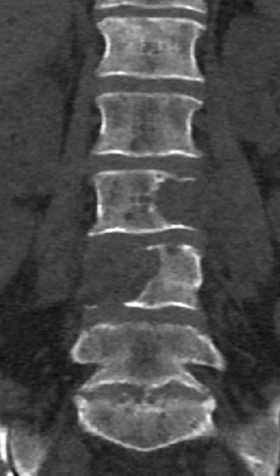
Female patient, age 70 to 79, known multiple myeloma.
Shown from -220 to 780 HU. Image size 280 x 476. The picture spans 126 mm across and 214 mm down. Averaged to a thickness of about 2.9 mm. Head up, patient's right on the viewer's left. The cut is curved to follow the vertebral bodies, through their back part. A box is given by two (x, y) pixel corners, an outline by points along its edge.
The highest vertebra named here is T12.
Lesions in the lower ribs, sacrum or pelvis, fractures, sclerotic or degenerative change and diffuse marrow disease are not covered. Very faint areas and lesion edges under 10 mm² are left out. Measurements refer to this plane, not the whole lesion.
Coronal CT reformat of the spine, standard (polyenergetic) image; unenhanced low-dose dual-energy scan.
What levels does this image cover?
Levels shown: T12 to L5.
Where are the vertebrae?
T12: (95, 0)-(205, 12); L1: (95, 17)-(205, 81); L2: (93, 93)-(202, 157); L3: (89, 169)-(193, 234); L4: (95, 245)-(203, 309); L5: (71, 322)-(224, 389)
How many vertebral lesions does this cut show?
Three focal lytic lesions.
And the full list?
- Focal lytic lesion, 6 mm, at (130, 139)-(139, 151).
- Focal lytic lesion, 37 mm, outline (148, 251) (159, 252) (157, 273) (146, 282) (142, 291) (135, 298) (124, 301) (120, 308) (102, 309) (95, 299) (112, 295) (120, 290) (133, 275) (128, 273) (126, 263) (128, 257).
- Focal lytic lesion, 16 mm, at (132, 334)-(154, 367).